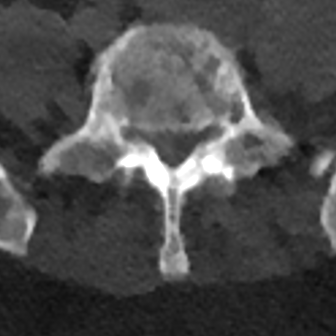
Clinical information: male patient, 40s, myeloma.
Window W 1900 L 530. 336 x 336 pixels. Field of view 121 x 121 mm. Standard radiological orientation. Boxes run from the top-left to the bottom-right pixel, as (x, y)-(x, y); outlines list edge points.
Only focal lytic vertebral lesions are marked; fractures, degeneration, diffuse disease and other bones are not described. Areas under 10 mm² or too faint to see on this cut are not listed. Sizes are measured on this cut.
Spine CT, axial close-up, 40 keV virtual monoenergetic image; low-dose, no contrast.
Region: lumbar spine.
The vertebra's cross-section is at (41, 26)-(292, 277).
Lesions:
[{"label": "focal lytic lesion", "size": "11 by 9 mm", "location": "(125, 80)-(151, 106)"},
{"label": "focal lytic lesion", "size": "12 by 6 mm", "location": "seen as 3 separate areas, of which the first was measured, outline (174, 40) (192, 51) (189, 60) (191, 65) (188, 68) (185, 67) (184, 61) (171, 50) (169, 43), (194, 73)-(211, 92) and (204, 56)-(219, 73)"},
{"label": "focal lytic lesion", "size": "8 by 4 mm", "location": "(174, 103)-(189, 122)"},
{"label": "focal lytic lesion", "size": "6 by 4 mm", "location": "(231, 105)-(241, 122)"},
{"label": "focal lytic lesion", "size": "7 by 5 mm", "location": "(244, 134)-(262, 147)"}]